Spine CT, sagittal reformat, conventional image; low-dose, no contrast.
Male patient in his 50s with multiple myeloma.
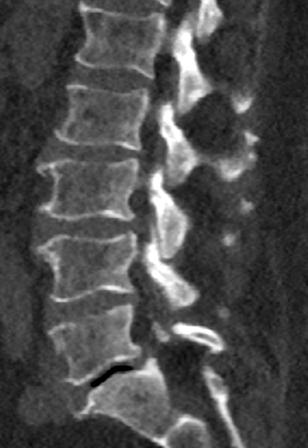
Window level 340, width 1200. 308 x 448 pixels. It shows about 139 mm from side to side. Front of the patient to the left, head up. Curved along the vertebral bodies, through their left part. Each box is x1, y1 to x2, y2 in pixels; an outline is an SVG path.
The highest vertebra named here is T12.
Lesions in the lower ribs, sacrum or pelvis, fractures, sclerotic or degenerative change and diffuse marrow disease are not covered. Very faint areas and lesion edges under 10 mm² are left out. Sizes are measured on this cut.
The image shows T12 to L5.
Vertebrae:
T12: x1=156 y1=0 x2=222 y2=41
L1: x1=76 y1=2 x2=252 y2=112
L2: x1=54 y1=83 x2=257 y2=183
L3: x1=37 y1=158 x2=250 y2=258
L4: x1=34 y1=227 x2=226 y2=313
L5: x1=48 y1=305 x2=224 y2=383
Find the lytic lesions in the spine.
Focal osteolytic lesion, 0.8 x 0.6 cm, at x1=87 y1=13 x2=101 y2=28. Focal osteolytic lesion, 1.0 x 0.5 cm, seen as 2 separate areas, of which the first was measured, x1=110 y1=21 x2=129 y2=36 and x1=134 y1=29 x2=144 y2=37. Focal osteolytic lesion, 0.8 x 0.6 cm, at x1=82 y1=108 x2=99 y2=122.
Total: three focal osteolytic lesions.